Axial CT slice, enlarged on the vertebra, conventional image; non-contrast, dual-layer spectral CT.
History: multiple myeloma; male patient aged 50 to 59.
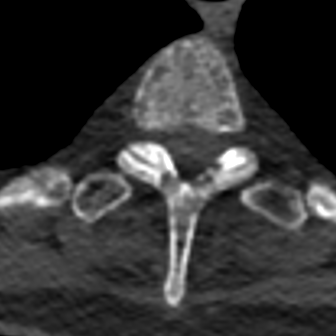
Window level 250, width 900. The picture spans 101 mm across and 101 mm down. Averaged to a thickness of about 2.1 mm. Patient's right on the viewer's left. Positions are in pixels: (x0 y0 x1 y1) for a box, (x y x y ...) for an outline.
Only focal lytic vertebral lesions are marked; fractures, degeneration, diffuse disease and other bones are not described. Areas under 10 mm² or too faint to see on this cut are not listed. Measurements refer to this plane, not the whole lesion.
Thoracic spine.
Spine lesions on this image:
5 mm lytic lesion, at (154 66 165 80).
5 mm lytic lesion, at (220 110 235 124).